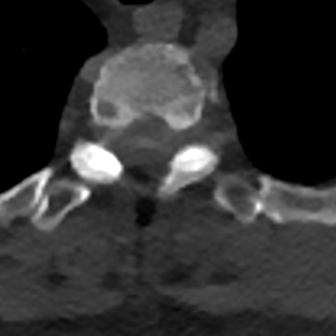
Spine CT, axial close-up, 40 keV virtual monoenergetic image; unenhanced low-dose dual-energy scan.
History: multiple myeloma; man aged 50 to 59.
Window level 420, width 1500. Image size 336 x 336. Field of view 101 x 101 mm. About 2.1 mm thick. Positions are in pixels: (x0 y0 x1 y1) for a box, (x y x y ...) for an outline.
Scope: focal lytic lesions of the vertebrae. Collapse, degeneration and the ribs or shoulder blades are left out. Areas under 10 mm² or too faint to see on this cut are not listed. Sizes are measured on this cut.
The slice lies in the thoracic spine.
The slice cuts parts of T2 and T3.
Findings:
| Label | Size on this cut | Position |
|---|---|---|
| focal lytic lesion | 6 by 4 mm | (97 103 116 118) |